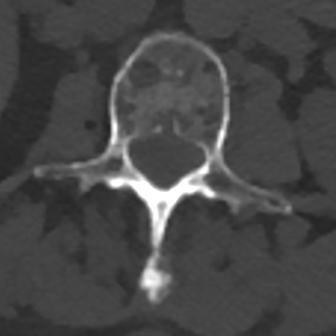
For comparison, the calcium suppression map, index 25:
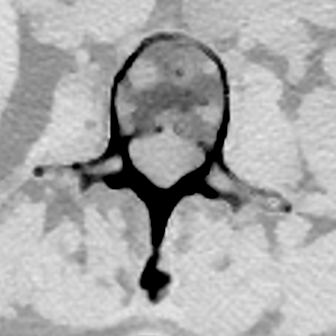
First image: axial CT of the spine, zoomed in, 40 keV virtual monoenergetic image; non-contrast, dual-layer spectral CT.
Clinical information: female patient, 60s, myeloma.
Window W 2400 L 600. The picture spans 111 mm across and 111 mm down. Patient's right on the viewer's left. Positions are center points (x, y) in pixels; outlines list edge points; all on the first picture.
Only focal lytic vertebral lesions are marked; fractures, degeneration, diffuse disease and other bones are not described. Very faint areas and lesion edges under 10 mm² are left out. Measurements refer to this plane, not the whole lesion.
Lumbar spine.
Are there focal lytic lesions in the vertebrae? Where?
18 mm focal lytic lesion, outline (119, 82) (125, 87) (125, 101) (133, 103) (136, 107) (128, 116) (134, 123) (130, 134) (126, 133) (117, 118) (117, 84).
15 mm focal lytic lesion, outline (138, 61) (154, 62) (158, 72) (162, 76) (172, 77) (172, 80) (165, 81) (160, 78) (153, 84) (133, 90) (129, 71).
8 mm focal lytic lesion, in 2 parts (size of the first), center (189, 73) and center (209, 66).